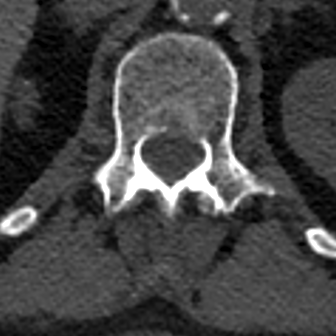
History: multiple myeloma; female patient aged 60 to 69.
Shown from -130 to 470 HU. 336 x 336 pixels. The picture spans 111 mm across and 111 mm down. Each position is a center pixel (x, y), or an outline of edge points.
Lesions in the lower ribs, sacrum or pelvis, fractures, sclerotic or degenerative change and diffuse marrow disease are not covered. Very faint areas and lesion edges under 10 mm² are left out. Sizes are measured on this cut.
Axial CT slice, enlarged on the vertebra, virtual monoenergetic reconstruction at 80 keV; low-dose technique without contrast.
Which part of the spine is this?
The slice lies in the lumbar spine.
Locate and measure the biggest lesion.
- 8 x 4 mm osteolytic lesion, at center (215, 133).